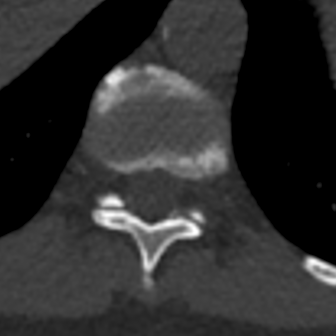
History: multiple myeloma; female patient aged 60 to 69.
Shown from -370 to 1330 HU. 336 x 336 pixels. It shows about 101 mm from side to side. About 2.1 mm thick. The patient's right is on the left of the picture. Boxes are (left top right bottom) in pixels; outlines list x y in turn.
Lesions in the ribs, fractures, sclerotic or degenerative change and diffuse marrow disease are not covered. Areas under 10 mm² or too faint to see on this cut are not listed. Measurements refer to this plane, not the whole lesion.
Axial CT of the spine, zoomed in, conventional image; low-dose technique without contrast.
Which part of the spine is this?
The slice lies in the thoracic spine.
The slice cuts parts of T11 and T12.
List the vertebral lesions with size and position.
No lytic lesion was outlined on this cut.